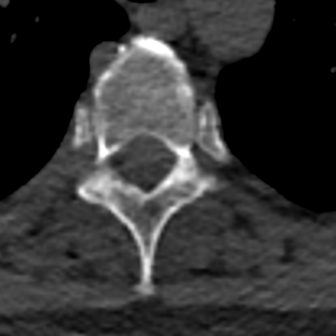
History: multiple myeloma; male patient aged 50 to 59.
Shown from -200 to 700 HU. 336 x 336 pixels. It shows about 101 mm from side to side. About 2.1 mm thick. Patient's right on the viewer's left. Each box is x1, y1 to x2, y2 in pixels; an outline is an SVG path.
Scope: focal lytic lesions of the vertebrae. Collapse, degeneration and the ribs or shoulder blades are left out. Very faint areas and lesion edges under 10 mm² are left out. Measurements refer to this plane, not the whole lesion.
Axial CT of the spine, zoomed in, conventional image; low-dose, no contrast.
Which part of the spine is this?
The slice lies in the thoracic spine.
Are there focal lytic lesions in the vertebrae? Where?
No focal lytic lesion is marked on this image.